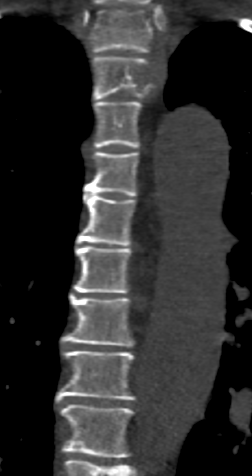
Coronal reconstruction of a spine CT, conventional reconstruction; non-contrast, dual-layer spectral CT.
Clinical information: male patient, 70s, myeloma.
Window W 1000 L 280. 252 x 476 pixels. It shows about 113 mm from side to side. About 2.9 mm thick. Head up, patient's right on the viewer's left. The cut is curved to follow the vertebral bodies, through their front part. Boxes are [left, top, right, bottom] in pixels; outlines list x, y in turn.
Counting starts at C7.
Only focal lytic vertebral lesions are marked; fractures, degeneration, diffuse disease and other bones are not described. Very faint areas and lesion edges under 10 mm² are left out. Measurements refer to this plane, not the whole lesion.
Vertebrae in view: C7 to T10.
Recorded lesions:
Lytic lesion, 7 mm, at [112, 69, 124, 80]. Lytic lesion, 9 mm, at [132, 67, 145, 84].
In all, two lytic lesions on this image. The largest measures 9 mm.